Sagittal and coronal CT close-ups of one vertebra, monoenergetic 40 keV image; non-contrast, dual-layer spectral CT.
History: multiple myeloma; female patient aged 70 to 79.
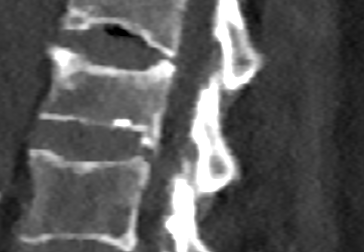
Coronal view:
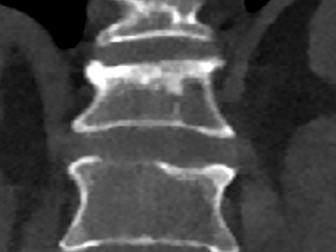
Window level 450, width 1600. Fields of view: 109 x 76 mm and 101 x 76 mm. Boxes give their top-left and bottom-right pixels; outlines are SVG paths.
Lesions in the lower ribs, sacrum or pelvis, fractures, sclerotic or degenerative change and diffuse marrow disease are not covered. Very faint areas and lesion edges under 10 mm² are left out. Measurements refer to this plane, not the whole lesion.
Region: thoracic and lumbar spine.
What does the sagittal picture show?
[{"label": "focal osteolytic lesion", "size": "1.3 x 0.8 cm", "location": "outline M86 87L97 99L91 106L83 107L78 114H64L55 105L62 90L75 94L77 90L84 92Z"},
{"label": "focal osteolytic lesion", "size": "0.9 x 0.6 cm", "location": "outline M114 206L128 209L125 231L118 235L112 233L107 224Z"}]
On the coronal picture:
[{"label": "focal osteolytic lesion", "size": "1.4 x 0.9 cm", "location": "outline M196 79L203 87L201 94L207 105L209 122L205 125L185 122L177 100L178 96L184 101L186 99L189 86Z"}]
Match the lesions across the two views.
The lesion at x1=55 y1=87 x2=97 y2=114 (sagittal) is the one at x1=177 y1=79 x2=209 y2=125 (coronal): 13 mm front to back, 10 mm side to side, 14 mm tall.